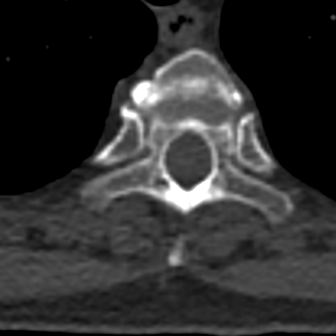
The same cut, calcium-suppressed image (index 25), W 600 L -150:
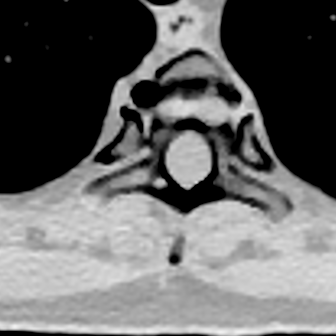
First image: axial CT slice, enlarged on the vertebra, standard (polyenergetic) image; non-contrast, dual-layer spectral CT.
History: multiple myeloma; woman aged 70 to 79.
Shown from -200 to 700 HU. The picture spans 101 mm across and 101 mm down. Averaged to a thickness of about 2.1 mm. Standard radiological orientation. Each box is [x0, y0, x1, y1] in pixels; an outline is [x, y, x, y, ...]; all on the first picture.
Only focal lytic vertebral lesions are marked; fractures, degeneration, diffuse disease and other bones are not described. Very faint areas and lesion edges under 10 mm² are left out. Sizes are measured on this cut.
Thoracic spine.
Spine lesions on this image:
No focal lytic lesion is marked on this image.